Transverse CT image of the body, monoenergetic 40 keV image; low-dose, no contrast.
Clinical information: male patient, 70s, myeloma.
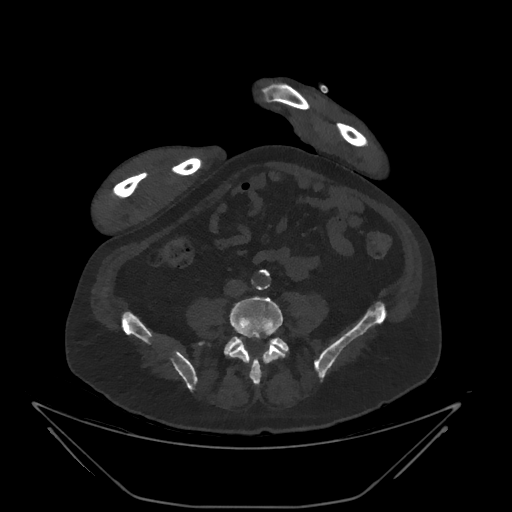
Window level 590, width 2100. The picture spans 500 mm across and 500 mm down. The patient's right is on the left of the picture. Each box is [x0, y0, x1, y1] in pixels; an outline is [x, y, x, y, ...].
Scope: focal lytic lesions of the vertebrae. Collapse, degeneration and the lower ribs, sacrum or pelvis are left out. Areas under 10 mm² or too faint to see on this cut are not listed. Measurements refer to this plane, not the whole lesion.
The slice lies in the lumbar spine.
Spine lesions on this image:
No lytic lesion was outlined on this cut.